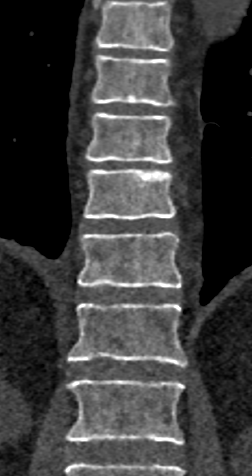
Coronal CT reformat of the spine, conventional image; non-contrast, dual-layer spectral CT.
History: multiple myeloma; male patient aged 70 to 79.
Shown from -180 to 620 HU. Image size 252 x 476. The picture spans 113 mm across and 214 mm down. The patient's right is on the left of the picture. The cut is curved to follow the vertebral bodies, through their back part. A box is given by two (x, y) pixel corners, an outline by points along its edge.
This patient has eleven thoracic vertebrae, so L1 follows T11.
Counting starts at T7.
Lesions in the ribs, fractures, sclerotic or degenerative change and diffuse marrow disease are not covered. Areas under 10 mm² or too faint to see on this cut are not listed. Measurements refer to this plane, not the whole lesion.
Levels shown: T7 to L3.
Vertebrae:
T7: (96, 0)-(173, 50); T8: (92, 55)-(173, 106); T9: (85, 113)-(171, 162); T10: (85, 169)-(173, 218); T11: (77, 233)-(180, 287); L1: (68, 305)-(186, 365); L2: (66, 380)-(182, 443); L3: (64, 463)-(184, 475)
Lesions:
No focal lytic lesion is marked on this image.